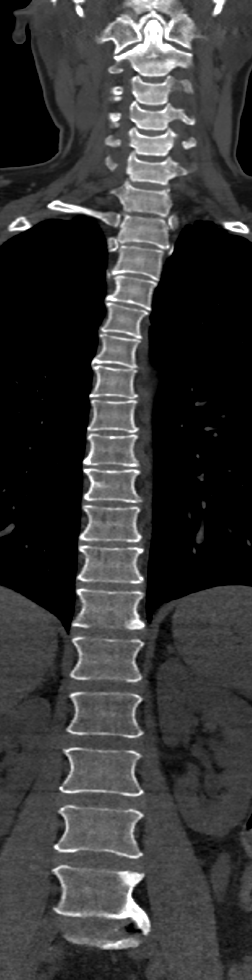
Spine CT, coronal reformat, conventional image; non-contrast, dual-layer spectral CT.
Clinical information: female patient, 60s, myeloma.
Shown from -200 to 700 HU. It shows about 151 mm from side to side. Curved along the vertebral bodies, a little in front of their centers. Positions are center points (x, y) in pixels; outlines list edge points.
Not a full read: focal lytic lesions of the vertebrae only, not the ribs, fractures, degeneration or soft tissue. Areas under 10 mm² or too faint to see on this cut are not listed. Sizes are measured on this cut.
The image shows C1 to L5.
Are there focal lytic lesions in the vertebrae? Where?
Focal osteolytic lesion, 5 mm, at center (119, 455). 6 mm focal osteolytic lesion, at center (103, 517).
Total: two focal osteolytic lesions. Largest: 6 mm.